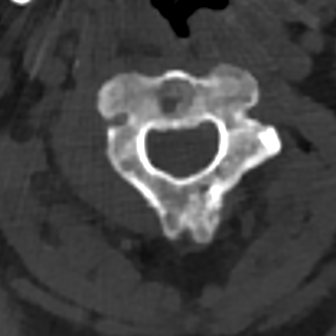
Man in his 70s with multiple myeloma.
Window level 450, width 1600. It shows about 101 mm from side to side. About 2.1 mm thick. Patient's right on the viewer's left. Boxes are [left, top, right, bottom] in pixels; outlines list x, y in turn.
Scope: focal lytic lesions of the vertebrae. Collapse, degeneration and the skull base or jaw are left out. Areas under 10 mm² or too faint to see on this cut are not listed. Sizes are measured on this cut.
Axial CT slice, enlarged on the vertebra, 40 keV virtual monoenergetic image; unenhanced low-dose dual-energy scan.
Level: C2.
Recorded lesions:
- 10 by 8 mm focal lytic lesion, outline [166, 80, 177, 80, 181, 91, 178, 92, 175, 87, 169, 91, 171, 96, 182, 98, 173, 112, 164, 111, 157, 100, 157, 91].